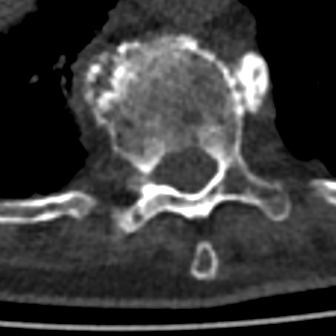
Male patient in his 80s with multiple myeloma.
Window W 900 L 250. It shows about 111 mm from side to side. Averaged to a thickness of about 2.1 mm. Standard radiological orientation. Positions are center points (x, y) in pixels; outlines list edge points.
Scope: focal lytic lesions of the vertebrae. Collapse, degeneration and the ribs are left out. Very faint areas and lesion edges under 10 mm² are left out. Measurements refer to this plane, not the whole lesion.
Spine CT, axial close-up, conventional reconstruction; low-dose, no contrast.
Region: thoracic spine.
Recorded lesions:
[{"label": "lytic lesion", "size": "6 mm", "location": "center (193, 116)"}]